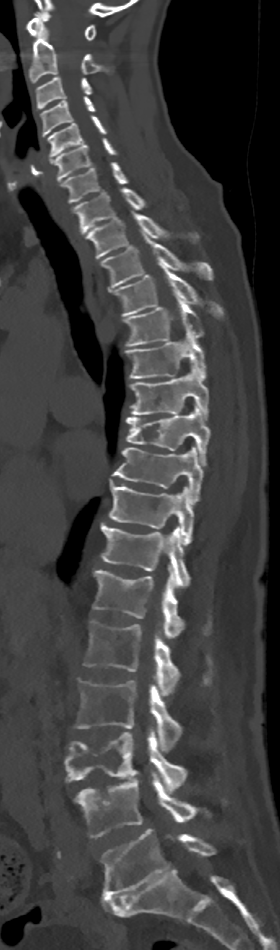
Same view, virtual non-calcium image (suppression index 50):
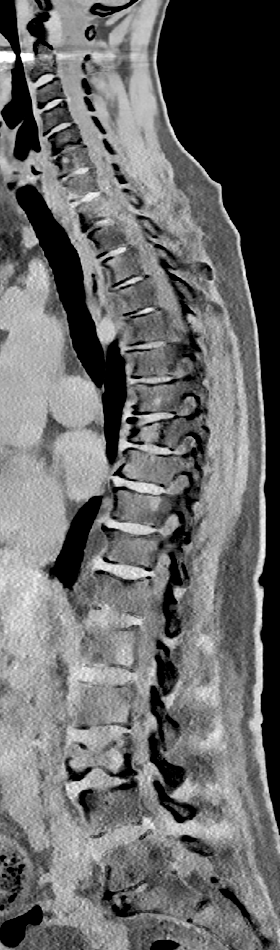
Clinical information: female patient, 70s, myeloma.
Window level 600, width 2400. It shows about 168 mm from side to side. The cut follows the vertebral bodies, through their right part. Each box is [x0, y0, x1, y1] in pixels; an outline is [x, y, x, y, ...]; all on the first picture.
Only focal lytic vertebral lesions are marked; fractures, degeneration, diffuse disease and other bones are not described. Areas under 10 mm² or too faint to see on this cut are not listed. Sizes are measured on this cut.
Top picture: sagittal CT reformat of the spine, monoenergetic 40 keV image; low-dose technique without contrast.
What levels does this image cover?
Vertebrae in view: C1 to L5.
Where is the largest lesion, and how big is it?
31 mm lytic lesion, outline [108, 750, 115, 750, 118, 753, 122, 759, 120, 764, 115, 767, 111, 764, 102, 764, 100, 761, 98, 761, 96, 763, 86, 765, 82, 769, 78, 769, 73, 764, 71, 764, 74, 758, 77, 758, 84, 754, 90, 754, 95, 757, 97, 757, 98, 755, 103, 756].
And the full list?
- 4 mm lytic lesion, at [87, 65, 91, 71].
- 5 mm lytic lesion, at [62, 156, 69, 162].
- 6 mm lytic lesion, at [80, 153, 85, 162].
- 12 mm lytic lesion, at [188, 314, 198, 330].
- 6 mm lytic lesion, at [155, 350, 164, 359].
- 6 mm lytic lesion, at [167, 364, 175, 374].
- 6 mm lytic lesion, at [154, 396, 161, 405].
- 13 mm lytic lesion, at [141, 424, 159, 440].
- 8 mm lytic lesion, at [151, 498, 161, 510].
- 14 mm lytic lesion, at [114, 644, 133, 665].
- 20 mm lytic lesion, at [103, 693, 128, 722].
- 6 mm lytic lesion, at [167, 730, 173, 738].
- 31 mm lytic lesion, outline [108, 750, 115, 750, 118, 753, 122, 759, 120, 764, 115, 767, 111, 764, 102, 764, 100, 761, 98, 761, 96, 763, 86, 765, 82, 769, 78, 769, 73, 764, 71, 764, 74, 758, 77, 758, 84, 754, 90, 754, 95, 757, 97, 757, 98, 755, 103, 756].